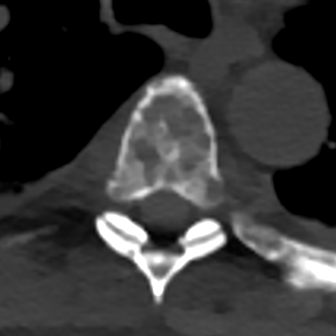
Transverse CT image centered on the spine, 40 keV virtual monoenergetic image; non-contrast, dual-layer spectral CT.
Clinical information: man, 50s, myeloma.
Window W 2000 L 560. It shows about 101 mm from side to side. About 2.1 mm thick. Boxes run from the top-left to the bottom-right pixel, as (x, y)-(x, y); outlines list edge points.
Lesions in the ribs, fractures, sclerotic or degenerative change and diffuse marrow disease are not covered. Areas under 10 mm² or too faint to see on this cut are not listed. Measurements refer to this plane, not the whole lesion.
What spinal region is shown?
Thoracic spine.
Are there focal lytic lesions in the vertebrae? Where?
2.3 x 1.1 cm lytic lesion, in 4 parts (size of the first), outline (161, 95) (170, 95) (199, 117) (200, 130) (210, 139) (208, 148) (195, 143) (198, 136) (196, 133) (174, 138) (164, 120) (148, 122) (144, 118) (144, 109), outline (138, 140) (142, 140) (144, 145) (159, 157) (153, 165) (153, 178) (150, 183) (144, 175) (144, 163) (135, 150) (135, 143), (179, 155)-(200, 170) and (207, 181)-(216, 195).